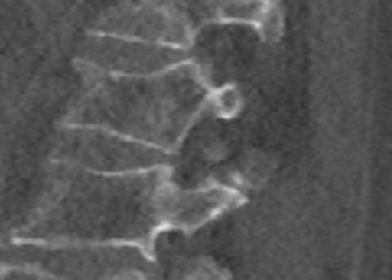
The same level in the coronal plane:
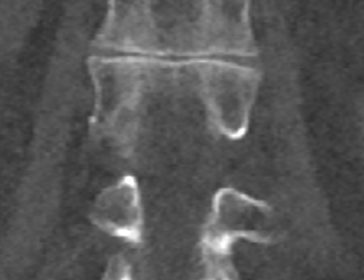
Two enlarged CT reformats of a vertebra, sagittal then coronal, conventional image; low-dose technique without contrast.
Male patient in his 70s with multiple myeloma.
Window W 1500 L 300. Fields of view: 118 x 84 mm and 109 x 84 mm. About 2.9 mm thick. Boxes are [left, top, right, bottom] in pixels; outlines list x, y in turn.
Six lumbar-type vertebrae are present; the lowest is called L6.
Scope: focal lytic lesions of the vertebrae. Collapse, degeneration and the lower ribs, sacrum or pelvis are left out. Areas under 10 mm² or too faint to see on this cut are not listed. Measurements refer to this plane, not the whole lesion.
Lumbar spine.
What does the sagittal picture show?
5 x 3 mm lytic lesion, at [131, 80, 145, 93]. Lytic lesion, 10 x 7 mm, outline [183, 77, 187, 77, 193, 83, 190, 94, 202, 96, 198, 103, 185, 109, 178, 103, 185, 89, 174, 87, 174, 84]; mean about 10 HU.
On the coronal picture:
10 x 4 mm lytic lesion, at [102, 75, 114, 107].
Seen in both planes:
The lesion at [174, 77, 202, 109] (sagittal) is the one at [102, 75, 114, 107] (coronal): 8 mm front to back, 4 mm side to side, 10 mm tall.